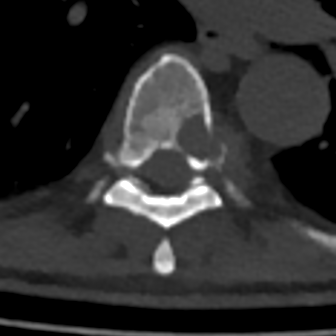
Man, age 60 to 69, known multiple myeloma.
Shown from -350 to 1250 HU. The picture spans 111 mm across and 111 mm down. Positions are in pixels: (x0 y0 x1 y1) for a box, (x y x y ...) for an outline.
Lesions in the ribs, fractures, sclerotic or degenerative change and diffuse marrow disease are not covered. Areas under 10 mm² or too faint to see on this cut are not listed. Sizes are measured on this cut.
Axial CT slice, enlarged on the vertebra, monoenergetic 40 keV image; unenhanced low-dose dual-energy scan.
Thoracic spine.
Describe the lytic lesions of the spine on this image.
15 x 11 mm focal osteolytic lesion, at (176 114 209 157).
Total: one focal osteolytic lesion.